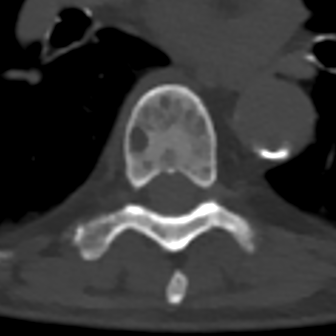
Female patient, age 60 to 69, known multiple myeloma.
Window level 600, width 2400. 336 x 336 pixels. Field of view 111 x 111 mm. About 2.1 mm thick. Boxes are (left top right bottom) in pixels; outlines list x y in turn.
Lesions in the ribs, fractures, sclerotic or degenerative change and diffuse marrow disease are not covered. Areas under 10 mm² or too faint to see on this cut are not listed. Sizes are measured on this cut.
Spine CT, axial close-up, virtual monoenergetic reconstruction at 40 keV; low-dose technique without contrast.
Thoracic spine.
Vertebra: (75 84 255 259).
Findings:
8 by 6 mm focal osteolytic lesion, at (129 127 148 151). 4 by 3 mm focal osteolytic lesion, at (160 97 169 109).
In all, two focal osteolytic lesions on this image. Largest: 8 by 6 mm.